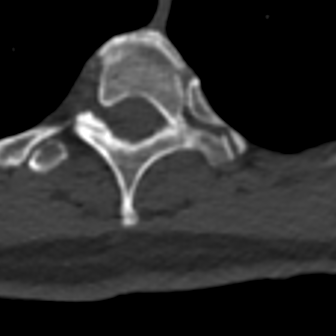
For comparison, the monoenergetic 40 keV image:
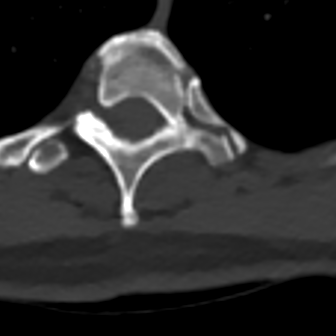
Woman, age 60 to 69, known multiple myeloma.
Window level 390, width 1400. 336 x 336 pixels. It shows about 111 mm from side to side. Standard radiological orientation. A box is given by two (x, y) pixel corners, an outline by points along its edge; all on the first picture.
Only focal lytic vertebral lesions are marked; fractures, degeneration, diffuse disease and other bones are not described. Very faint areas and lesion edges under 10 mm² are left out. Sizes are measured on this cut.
First image: axial CT of the spine, zoomed in, standard (polyenergetic) image; low-dose, no contrast.
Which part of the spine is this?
The slice lies in the thoracic spine.
Levels in the slice: T2, T3 and T4.
The vertebra's cross-section is at (77, 50)-(232, 223).
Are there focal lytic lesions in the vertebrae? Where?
No lytic lesion is recorded on this cut.